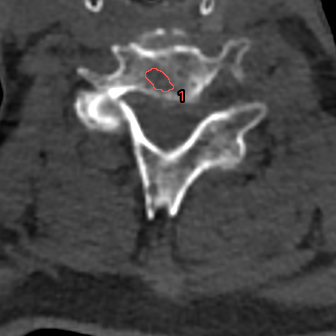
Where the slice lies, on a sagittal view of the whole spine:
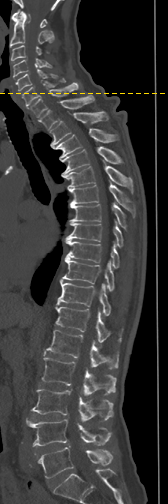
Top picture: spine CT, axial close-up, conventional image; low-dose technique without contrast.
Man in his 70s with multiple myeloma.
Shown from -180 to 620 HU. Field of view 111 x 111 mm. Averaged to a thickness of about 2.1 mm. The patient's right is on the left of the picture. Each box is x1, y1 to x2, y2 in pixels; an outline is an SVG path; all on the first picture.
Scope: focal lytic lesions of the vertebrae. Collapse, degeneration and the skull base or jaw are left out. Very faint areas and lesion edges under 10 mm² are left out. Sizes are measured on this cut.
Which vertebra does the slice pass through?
Levels in the slice: C6 and C7.
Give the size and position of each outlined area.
1. 10 mm focal lytic lesion, outline M152 69L161 72L172 87L167 90L156 88L146 76V73Z.